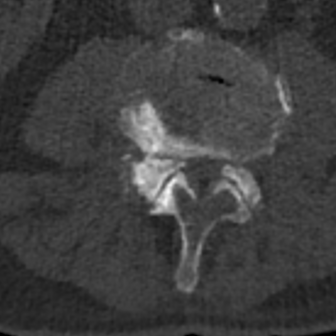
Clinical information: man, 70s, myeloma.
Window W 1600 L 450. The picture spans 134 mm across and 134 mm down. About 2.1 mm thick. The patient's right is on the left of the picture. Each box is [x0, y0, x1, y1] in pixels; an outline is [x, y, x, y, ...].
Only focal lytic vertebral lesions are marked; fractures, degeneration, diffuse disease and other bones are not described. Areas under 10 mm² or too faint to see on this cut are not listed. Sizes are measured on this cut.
Transverse CT image centered on the spine, conventional reconstruction; low-dose technique without contrast.
The slice lies in the lumbar spine.
The vertebra's cross-section is at [121, 32, 249, 292].
Lesions:
- 24 x 19 mm osteolytic lesion, outline [222, 191, 226, 191, 232, 197, 235, 203, 234, 212, 225, 212, 215, 219, 209, 220, 203, 226, 195, 241, 189, 230, 192, 217, 190, 215, 182, 216, 180, 194, 189, 197, 195, 203, 202, 203, 217, 196].